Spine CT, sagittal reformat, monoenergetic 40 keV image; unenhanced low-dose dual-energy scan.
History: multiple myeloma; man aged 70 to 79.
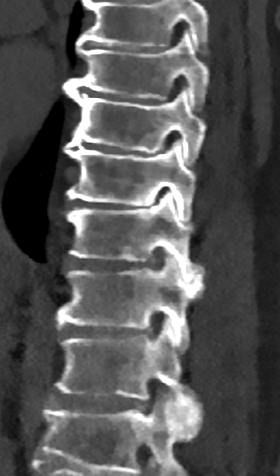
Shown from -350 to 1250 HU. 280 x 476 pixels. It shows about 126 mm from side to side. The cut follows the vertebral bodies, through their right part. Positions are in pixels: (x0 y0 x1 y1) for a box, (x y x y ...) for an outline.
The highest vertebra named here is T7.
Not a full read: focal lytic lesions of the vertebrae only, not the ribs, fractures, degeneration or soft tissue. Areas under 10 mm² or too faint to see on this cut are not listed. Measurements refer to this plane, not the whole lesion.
Vertebrae in view: T7 to L3.
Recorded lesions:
[{"label": "focal osteolytic lesion", "size": "12 x 6 mm", "location": "(91 163 116 177)"},
{"label": "focal osteolytic lesion", "size": "7 x 4 mm", "location": "(156 219 169 229)"},
{"label": "focal osteolytic lesion", "size": "7 x 3 mm", "location": "(162 290 176 296)"}]